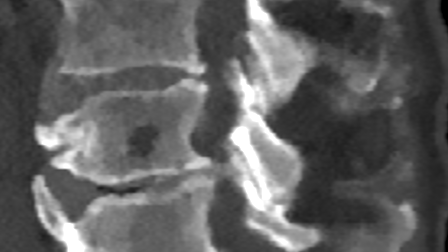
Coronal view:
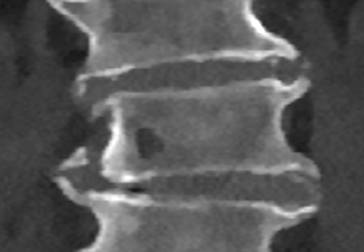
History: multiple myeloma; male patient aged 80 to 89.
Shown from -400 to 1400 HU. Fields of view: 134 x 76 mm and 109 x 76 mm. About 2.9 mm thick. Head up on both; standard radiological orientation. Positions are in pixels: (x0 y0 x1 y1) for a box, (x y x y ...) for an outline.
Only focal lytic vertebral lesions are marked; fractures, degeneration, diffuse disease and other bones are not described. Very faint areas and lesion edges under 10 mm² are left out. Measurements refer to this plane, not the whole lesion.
Two enlarged CT reformats of a vertebra, sagittal then coronal, monoenergetic 40 keV image; unenhanced low-dose dual-energy scan.
Region: lumbar spine.
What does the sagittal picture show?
Lytic lesion, 1.2 x 0.8 cm, at (128 124 158 158).
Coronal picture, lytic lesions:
- Lytic lesion, 1.0 x 0.8 cm, at (135 129 163 159).
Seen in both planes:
Sagittal (128 124 158 158) matches coronal (135 129 163 159); AP 9 mm, transverse 8 mm, craniocaudal 10 mm.